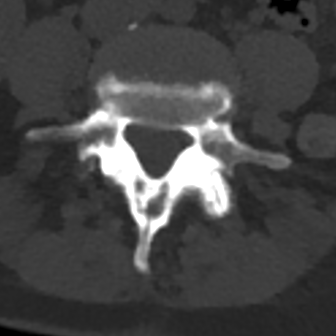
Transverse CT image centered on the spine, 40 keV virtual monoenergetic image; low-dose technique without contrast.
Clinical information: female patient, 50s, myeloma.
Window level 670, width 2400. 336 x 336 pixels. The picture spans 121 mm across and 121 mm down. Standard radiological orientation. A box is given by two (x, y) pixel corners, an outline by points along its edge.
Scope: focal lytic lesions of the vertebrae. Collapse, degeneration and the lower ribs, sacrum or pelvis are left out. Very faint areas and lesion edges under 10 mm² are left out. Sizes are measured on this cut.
Region: lumbar spine.
Vertebra: (28, 76)-(290, 270).
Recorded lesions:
No lytic lesion is recorded on this cut.